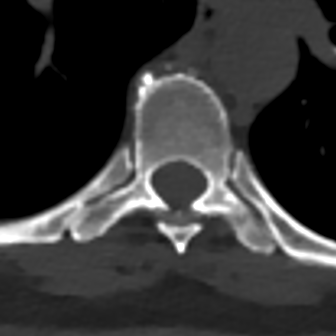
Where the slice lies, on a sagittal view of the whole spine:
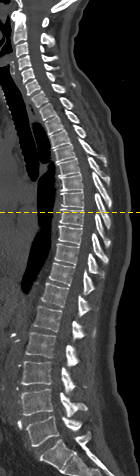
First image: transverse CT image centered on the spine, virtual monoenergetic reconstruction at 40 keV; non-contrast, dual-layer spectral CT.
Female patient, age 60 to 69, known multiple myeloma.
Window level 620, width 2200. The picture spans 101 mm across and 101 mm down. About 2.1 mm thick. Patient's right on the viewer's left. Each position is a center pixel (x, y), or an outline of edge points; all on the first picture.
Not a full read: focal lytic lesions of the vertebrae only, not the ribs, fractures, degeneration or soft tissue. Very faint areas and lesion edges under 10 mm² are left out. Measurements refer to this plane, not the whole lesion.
Levels in the slice: T7 and T8.
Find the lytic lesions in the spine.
No lytic lesion is recorded on this cut.